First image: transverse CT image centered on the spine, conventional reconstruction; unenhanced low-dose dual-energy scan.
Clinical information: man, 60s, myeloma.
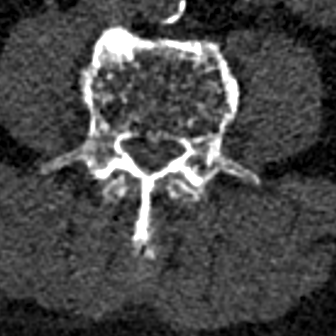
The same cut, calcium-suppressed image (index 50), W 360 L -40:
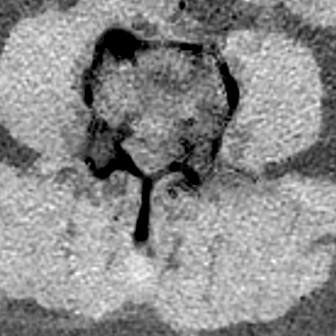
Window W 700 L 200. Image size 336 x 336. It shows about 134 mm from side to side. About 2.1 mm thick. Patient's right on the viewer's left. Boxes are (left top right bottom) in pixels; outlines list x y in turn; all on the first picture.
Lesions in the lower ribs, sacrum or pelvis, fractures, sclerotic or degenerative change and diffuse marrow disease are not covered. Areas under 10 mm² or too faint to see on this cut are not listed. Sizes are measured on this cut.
Region: lumbar spine.
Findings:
Focal lytic lesion, 30 x 24 mm, seen as 6 separate areas, of which the first was measured, outline (126 62 136 72 131 75 126 87 119 92 122 103 127 102 127 95 132 87 140 82 145 82 151 91 166 89 167 102 160 105 150 91 147 93 140 91 137 94 140 102 138 107 128 112 122 111 118 122 112 126 100 114 100 109 95 104 97 100 103 106 115 96 103 90 98 72 104 68 105 78 111 79 114 76 111 70 123 69), outline (215 70 219 71 219 82 209 78 199 85 203 91 209 93 209 97 204 102 197 100 194 103 197 108 196 115 191 115 187 119 184 118 181 114 180 106 174 102 188 99 190 97 189 89 195 85 196 77), outline (155 55 161 57 164 62 171 62 175 65 182 61 190 62 192 70 187 75 184 83 174 76 168 81 166 80 161 72 162 61 156 62 145 71 138 58), (130 111 174 134), (186 118 218 137) and (212 93 224 106); mean about -10 HU.
Total: one focal lytic lesion.